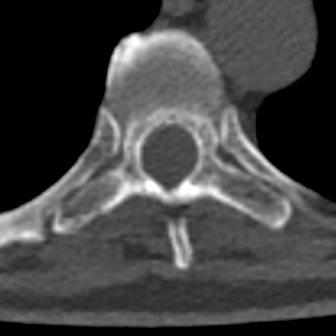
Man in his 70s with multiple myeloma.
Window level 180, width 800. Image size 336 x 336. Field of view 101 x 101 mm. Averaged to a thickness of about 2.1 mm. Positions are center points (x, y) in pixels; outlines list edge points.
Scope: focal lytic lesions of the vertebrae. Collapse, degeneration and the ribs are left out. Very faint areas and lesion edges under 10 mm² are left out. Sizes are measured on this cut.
Axial CT of the spine, zoomed in, virtual monoenergetic reconstruction at 120 keV; low-dose technique without contrast.
Region: thoracic spine.
The slice cuts parts of T5 and T6.
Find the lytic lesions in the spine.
No focal lytic lesion is marked on this image.